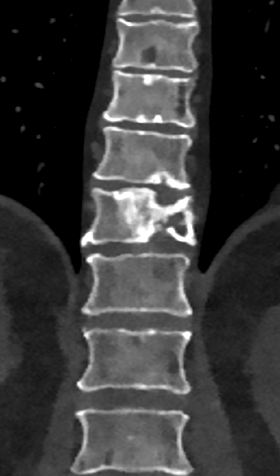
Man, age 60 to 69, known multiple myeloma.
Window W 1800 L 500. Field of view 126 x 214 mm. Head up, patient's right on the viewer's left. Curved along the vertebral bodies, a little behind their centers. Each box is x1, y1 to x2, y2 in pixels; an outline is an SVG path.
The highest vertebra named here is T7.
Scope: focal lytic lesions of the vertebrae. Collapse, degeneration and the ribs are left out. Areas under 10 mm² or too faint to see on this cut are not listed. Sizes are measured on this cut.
Coronal CT reformat of the spine, virtual monoenergetic reconstruction at 40 keV; low-dose technique without contrast.
Levels shown: T7 to L2.
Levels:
T7: x1=118 y1=0 x2=195 y2=17
T8: x1=113 y1=19 x2=200 y2=72
T9: x1=103 y1=72 x2=195 y2=126
T10: x1=93 y1=127 x2=191 y2=188
T11: x1=81 y1=188 x2=195 y2=244
T12: x1=82 y1=254 x2=191 y2=315
L1: x1=77 y1=329 x2=191 y2=393
L2: x1=71 y1=409 x2=191 y2=475
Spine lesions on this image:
- 9 by 7 mm lytic lesion, at x1=142 y1=46 x2=156 y2=63.
- 14 by 5 mm lytic lesion, at x1=175 y1=84 x2=185 y2=115.
- 10 by 9 mm lytic lesion, at x1=164 y1=213 x2=185 y2=234.
- 8 by 5 mm lytic lesion, at x1=167 y1=358 x2=178 y2=374.
- 6 by 3 mm lytic lesion, at x1=105 y1=451 x2=111 y2=464.